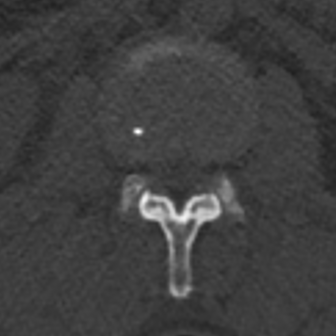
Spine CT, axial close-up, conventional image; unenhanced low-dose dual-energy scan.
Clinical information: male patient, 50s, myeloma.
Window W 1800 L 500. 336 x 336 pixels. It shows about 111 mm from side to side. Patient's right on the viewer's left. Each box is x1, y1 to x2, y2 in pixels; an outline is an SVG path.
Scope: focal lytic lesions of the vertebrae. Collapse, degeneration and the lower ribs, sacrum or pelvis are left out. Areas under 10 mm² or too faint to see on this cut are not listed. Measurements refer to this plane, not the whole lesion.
Region: lumbar spine.
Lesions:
No lytic lesion was outlined on this cut.